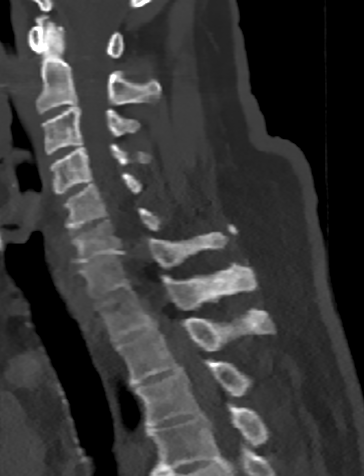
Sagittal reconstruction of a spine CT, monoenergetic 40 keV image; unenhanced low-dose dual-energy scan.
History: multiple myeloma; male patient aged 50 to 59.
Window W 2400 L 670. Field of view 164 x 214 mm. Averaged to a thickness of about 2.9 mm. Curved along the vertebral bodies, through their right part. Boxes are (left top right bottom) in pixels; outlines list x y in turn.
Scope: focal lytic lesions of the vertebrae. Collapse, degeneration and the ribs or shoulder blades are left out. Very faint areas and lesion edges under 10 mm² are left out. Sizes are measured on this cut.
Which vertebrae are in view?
Vertebrae in view: C1 to T5.
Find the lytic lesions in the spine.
- 8 by 2 mm focal lytic lesion, at (60 165 65 182).